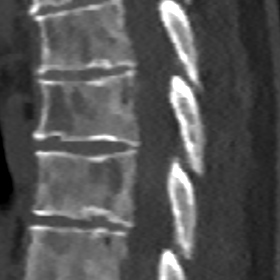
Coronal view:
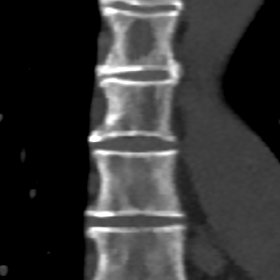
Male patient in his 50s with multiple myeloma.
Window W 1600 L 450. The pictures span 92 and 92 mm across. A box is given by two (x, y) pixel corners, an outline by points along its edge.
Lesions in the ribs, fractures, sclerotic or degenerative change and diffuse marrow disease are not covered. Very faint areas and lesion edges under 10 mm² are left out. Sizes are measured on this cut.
Spine CT, one level in sagittal and coronal reformats, 40 keV virtual monoenergetic image; non-contrast, dual-layer spectral CT.
The pictures show the thoracic spine.
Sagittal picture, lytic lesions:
- Focal lytic lesion, 10 by 4 mm, seen as 2 separate areas, of which the first was measured, (46, 21)-(60, 49) and (78, 31)-(88, 50).
- Focal lytic lesion, 7 by 4 mm, at (95, 28)-(113, 43).
- Focal lytic lesion, 16 by 8 mm, at (47, 86)-(71, 131).
- Focal lytic lesion, 9 by 3 mm, at (72, 87)-(83, 112).
- Focal lytic lesion, 8 by 3 mm, at (123, 80)-(133, 104).
- Focal lytic lesion, 10 by 5 mm, seen as 2 separate areas, of which the first was measured, (106, 160)-(122, 191) and (90, 163)-(102, 179).
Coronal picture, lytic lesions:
- Focal lytic lesion, 15 by 9 mm, at (125, 20)-(152, 63).
- Focal lytic lesion, 14 by 7 mm, at (139, 87)-(161, 130).
- Focal lytic lesion, 7 by 4 mm, at (125, 188)-(138, 207).
- Focal lytic lesion, 8 by 4 mm, at (128, 250)-(141, 272).
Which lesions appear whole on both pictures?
The lesion at (47, 86)-(71, 131) (sagittal) is the one at (139, 87)-(161, 130) (coronal): 8 mm front to back, 7 mm side to side, 15 mm tall.